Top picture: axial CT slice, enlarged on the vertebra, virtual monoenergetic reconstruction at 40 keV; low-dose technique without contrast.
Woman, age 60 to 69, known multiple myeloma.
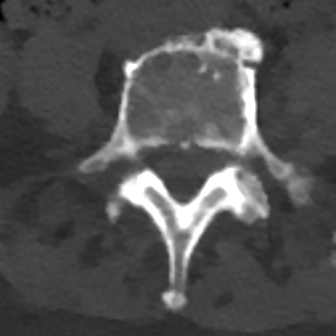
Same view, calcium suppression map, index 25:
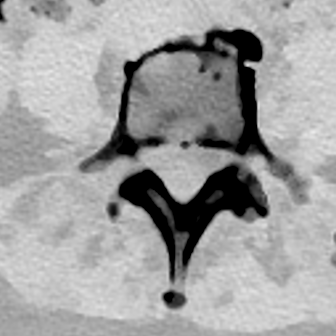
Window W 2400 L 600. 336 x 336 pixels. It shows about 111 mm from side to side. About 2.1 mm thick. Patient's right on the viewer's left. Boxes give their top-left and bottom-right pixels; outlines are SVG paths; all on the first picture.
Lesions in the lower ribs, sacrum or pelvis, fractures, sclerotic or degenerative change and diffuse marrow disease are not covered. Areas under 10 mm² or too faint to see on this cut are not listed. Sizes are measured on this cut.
Region: lumbar spine.
The slice passes through L5.
The vertebra's cross-section is at x1=79 y1=30 x2=290 y2=307.
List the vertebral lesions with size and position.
- 0.7 x 0.5 cm focal lytic lesion, at x1=153 y1=54 x2=171 y2=69.